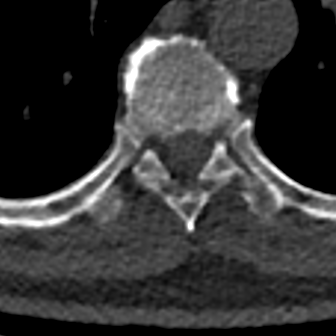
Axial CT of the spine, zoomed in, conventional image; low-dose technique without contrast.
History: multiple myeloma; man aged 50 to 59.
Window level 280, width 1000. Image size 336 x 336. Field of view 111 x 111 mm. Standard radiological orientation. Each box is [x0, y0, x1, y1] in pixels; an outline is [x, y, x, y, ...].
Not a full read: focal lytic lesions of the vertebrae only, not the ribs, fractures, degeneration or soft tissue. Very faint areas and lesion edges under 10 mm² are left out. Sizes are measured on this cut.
The slice lies in the thoracic spine.
Spine lesions on this image:
No focal lytic lesion is marked on this image.